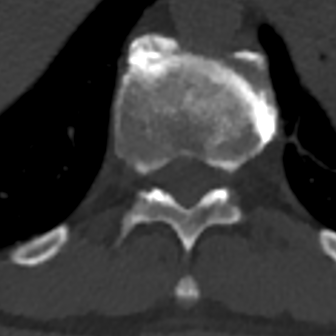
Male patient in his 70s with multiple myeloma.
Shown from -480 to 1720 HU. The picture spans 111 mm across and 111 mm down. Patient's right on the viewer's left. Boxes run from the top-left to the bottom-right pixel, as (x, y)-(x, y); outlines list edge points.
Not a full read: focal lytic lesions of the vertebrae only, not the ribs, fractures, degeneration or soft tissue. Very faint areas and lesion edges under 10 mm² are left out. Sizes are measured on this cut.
Transverse CT image centered on the spine, virtual monoenergetic reconstruction at 40 keV; low-dose technique without contrast.
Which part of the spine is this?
Thoracic spine.
Vertebra: (115, 35)-(277, 248).
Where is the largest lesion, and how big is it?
No lytic lesion is recorded on this cut.